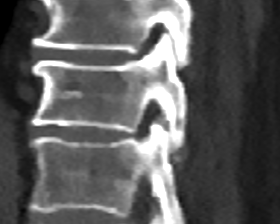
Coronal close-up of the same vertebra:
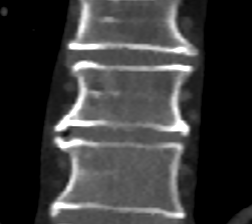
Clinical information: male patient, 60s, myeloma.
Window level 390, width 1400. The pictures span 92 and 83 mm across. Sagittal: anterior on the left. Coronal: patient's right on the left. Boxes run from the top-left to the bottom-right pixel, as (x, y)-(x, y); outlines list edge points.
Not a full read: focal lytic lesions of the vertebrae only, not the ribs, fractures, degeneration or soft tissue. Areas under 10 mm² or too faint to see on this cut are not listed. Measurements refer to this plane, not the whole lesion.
Two enlarged CT reformats of a vertebra, sagittal then coronal, 40 keV virtual monoenergetic image; low-dose, no contrast.
Thoracic spine.
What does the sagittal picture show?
Osteolytic lesion, 5 x 4 mm, at (66, 77)-(81, 89).
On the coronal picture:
5 x 4 mm osteolytic lesion, at (90, 77)-(103, 88).
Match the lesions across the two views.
Sagittal (66, 77)-(81, 89) matches coronal (90, 77)-(103, 88); AP 5 mm, transverse 4 mm, craniocaudal 4 mm.